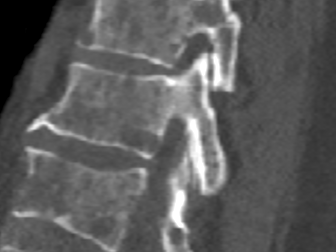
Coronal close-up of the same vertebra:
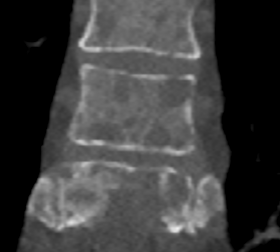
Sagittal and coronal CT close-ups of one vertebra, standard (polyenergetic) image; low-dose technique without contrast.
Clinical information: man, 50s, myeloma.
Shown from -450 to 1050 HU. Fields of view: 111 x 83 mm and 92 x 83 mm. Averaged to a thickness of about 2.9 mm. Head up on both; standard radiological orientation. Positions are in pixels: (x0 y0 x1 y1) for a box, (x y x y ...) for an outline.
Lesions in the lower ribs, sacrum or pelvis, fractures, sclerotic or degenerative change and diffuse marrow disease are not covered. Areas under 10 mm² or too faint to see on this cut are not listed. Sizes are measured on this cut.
Region: thoracic spine.
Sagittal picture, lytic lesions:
- 6 mm lytic lesion, in 2 parts (size of the first), (128 22 142 41) and (116 6 128 22).
- Partly shown lytic lesion, at (152 0 168 10).
- 13 mm lytic lesion, outline (77 103 89 110 94 110 101 116 102 121 95 122 90 129 82 127 88 123 84 118 73 118 71 120 76 125 67 125 64 116 72 115 74 113 72 109 77 106); about 70 HU inside.
- 12 mm lytic lesion, at (122 125 156 147); about 40 HU inside.
- 21 mm lytic lesion, at (21 157 66 214); about 60 HU inside.
- 9 mm lytic lesion, at (89 217 115 236); about 20 HU inside.
- 5 mm lytic lesion, at (172 228 180 243).
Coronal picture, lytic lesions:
10 mm lytic lesion, at (96 11 116 40); about 60 HU inside.
4 mm lytic lesion, at (174 27 186 39).
17 mm lytic lesion, at (85 118 135 141); about 40 HU inside.
9 mm lytic lesion, at (114 76 137 101); about 70 HU inside.
13 mm lytic lesion, in 2 parts (size of the first), (158 76 190 108) and (144 121 169 145); about 30 HU inside.
4 mm lytic lesion, at (59 167 70 177).
5 mm lytic lesion, at (91 164 104 173).
19 mm lytic lesion, outline (141 171 157 173 155 182 158 186 158 193 164 197 170 195 168 180 170 176 185 175 183 185 187 188 187 198 178 203 168 203 164 209 160 210 140 187 141 180 135 174); about 50 HU inside.
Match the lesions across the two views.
The lesion at (122 125 156 147) (sagittal) is the one at (85 118 135 141) (coronal): 11 mm front to back, 17 mm side to side, 8 mm tall.
Sagittal (89 217 115 236) matches coronal (91 164 104 173); AP 9 mm, transverse 4 mm, craniocaudal 6 mm.